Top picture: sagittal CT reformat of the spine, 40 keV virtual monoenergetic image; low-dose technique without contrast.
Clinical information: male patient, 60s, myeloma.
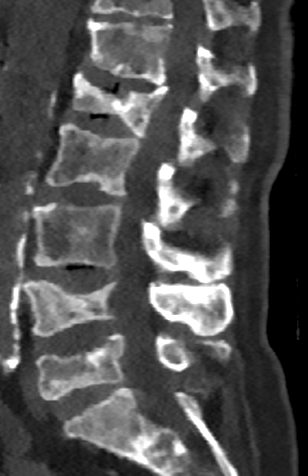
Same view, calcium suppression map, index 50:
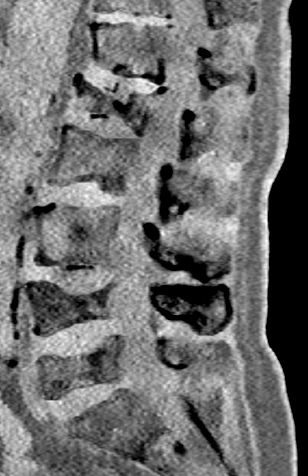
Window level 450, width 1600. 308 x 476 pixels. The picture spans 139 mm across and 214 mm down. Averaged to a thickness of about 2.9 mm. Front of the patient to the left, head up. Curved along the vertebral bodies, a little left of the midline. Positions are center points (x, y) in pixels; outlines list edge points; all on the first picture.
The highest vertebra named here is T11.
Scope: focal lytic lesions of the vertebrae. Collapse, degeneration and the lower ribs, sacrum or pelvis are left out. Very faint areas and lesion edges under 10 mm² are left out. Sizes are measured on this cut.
Levels shown: T11 to L5.
Findings:
17 x 12 mm focal osteolytic lesion, in 2 parts (size of the first), center (56, 239) and center (101, 236).
7 x 3 mm focal osteolytic lesion, in 2 parts (size of the first), center (67, 315) and center (38, 296).
22 x 13 mm focal osteolytic lesion, outline (45, 360) (55, 360) (60, 365) (77, 360) (79, 363) (84, 364) (85, 371) (80, 375) (73, 375) (70, 379) (57, 379) (52, 377) (48, 381) (50, 389) (47, 390) (42, 387) (42, 382) (46, 379) (46, 369) (40, 366).